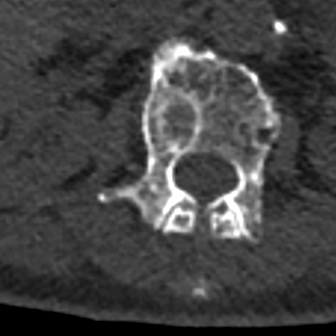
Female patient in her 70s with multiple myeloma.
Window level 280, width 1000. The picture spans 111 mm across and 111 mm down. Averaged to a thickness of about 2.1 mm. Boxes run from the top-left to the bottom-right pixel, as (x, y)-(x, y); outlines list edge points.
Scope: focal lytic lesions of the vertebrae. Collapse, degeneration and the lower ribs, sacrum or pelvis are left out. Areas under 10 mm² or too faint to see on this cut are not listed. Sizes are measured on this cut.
Spine CT, axial close-up, conventional reconstruction; low-dose, no contrast.
Region: thoracic and lumbar spine.
The vertebra's cross-section is at (98, 40)-(280, 240).
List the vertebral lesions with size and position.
Osteolytic lesion, 7 x 4 mm, in 2 parts (size of the first), (187, 73)-(203, 89) and (169, 73)-(183, 85). 12 x 7 mm osteolytic lesion, in 2 parts (size of the first), (228, 70)-(253, 98) and (240, 123)-(254, 154). 5 x 4 mm osteolytic lesion, at (258, 129)-(271, 141).
Summary: three osteolytic lesions. Largest: 12 x 7 mm.